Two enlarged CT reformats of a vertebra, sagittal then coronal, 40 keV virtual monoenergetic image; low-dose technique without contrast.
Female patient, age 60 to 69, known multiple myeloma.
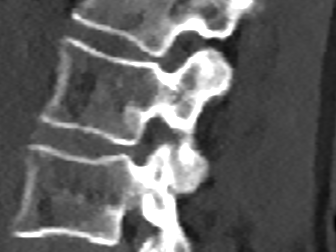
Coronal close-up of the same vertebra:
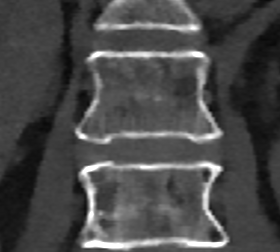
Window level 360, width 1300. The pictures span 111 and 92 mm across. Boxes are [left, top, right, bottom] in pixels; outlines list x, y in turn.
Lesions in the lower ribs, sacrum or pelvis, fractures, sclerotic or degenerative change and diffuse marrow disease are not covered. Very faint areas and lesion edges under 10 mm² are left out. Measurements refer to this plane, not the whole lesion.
Region: thoracic and lumbar spine.
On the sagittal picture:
Focal lytic lesion, partly visible, at [169, 0, 189, 17].
Focal lytic lesion, 16 x 10 mm, outline [84, 72, 97, 76, 95, 91, 89, 95, 89, 102, 86, 105, 80, 103, 77, 105, 80, 115, 73, 117, 61, 101, 66, 94, 67, 81].
Focal lytic lesion, 10 x 5 mm, outline [48, 196, 51, 202, 53, 225, 41, 225, 43, 218, 37, 210, 37, 205, 41, 199].
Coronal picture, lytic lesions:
Focal lytic lesion, 14 x 7 mm, outline [130, 95, 139, 104, 144, 105, 138, 112, 138, 116, 129, 111, 123, 116, 112, 113, 109, 119, 106, 118, 105, 113, 111, 108, 126, 105, 129, 101, 127, 97].
Focal lytic lesion, 14 x 11 mm, outline [187, 68, 192, 68, 193, 77, 196, 80, 196, 89, 193, 93, 196, 103, 185, 109, 178, 109, 176, 101, 168, 99, 168, 93, 162, 90, 162, 87, 184, 77].
Focal lytic lesion, 15 x 9 mm, outline [92, 172, 103, 175, 104, 182, 118, 183, 113, 200, 113, 211, 110, 214, 103, 211, 97, 214, 93, 212, 96, 208, 97, 186, 90, 179].
Focal lytic lesion, 5 x 4 mm, at [99, 219, 112, 232].
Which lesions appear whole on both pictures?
The lesion at [61, 72, 97, 117] (sagittal) is the one at [162, 68, 196, 109] (coronal): 12 mm front to back, 11 mm side to side, 15 mm tall.